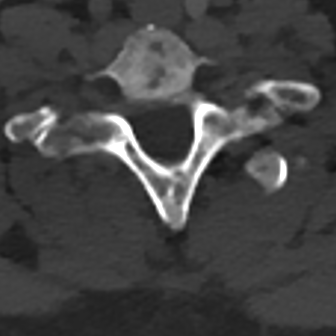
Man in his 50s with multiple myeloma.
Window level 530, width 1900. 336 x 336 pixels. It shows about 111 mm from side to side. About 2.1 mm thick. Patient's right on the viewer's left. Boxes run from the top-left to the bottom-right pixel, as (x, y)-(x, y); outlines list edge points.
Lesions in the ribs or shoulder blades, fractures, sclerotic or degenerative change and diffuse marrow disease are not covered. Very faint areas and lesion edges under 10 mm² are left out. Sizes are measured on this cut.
Transverse CT image centered on the spine, virtual monoenergetic reconstruction at 40 keV; unenhanced low-dose dual-energy scan.
Cervical and thoracic spine.
Recorded lesions:
5 mm focal osteolytic lesion, at (148, 78)-(158, 88). 6 mm focal osteolytic lesion, at (150, 42)-(164, 55).
Summary: two focal osteolytic lesions.